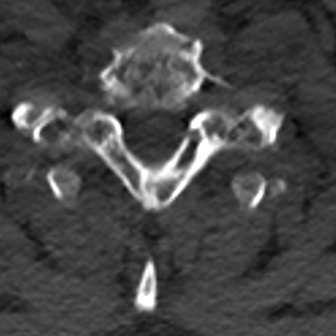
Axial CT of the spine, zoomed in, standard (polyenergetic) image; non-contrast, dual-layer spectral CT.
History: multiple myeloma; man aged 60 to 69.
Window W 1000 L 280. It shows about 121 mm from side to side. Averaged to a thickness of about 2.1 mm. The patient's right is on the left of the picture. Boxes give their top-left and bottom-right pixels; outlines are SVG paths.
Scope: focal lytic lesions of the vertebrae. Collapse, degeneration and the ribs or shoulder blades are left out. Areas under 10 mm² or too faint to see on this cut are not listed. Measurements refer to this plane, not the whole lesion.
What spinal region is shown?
The slice lies in the cervical and thoracic spine.
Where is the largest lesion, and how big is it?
Osteolytic lesion, 1.3 x 0.5 cm, seen as 2 separate areas, of which the first was measured, x1=132 y1=64 x2=152 y2=94 and x1=115 y1=62 x2=128 y2=82.
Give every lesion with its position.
Osteolytic lesion, 1.3 x 0.5 cm, seen as 2 separate areas, of which the first was measured, x1=132 y1=64 x2=152 y2=94 and x1=115 y1=62 x2=128 y2=82.
Osteolytic lesion, 0.4 x 0.3 cm, at x1=154 y1=85 x2=165 y2=92.